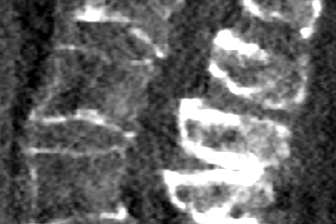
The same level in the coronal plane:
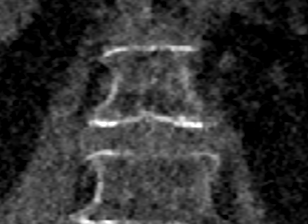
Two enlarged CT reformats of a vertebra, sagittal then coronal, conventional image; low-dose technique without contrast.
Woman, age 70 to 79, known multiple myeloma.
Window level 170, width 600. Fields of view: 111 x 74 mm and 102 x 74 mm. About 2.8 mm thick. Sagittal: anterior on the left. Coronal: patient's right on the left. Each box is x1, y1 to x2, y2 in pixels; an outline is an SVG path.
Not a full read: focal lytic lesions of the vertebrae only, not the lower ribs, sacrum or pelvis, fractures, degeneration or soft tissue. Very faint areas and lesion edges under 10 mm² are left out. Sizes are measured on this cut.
Region: lumbar spine.
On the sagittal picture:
[{"label": "focal lytic lesion", "size": "9 mm", "location": "x1=55 y1=98 x2=82 y2=114"}]
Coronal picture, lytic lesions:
[{"label": "focal lytic lesion", "size": "5 mm", "location": "x1=103 y1=195 x2=118 y2=206"}]